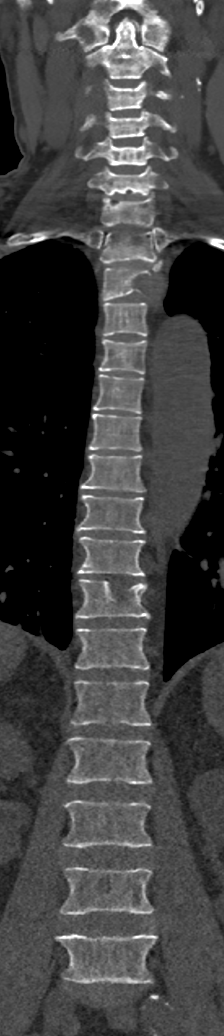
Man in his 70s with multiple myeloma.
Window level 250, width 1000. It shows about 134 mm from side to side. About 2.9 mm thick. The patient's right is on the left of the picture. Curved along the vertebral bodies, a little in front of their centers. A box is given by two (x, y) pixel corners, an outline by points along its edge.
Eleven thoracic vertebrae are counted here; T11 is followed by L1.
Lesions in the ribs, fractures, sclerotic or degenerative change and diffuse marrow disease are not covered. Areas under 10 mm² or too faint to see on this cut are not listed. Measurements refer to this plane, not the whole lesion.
Coronal reconstruction of a spine CT, conventional reconstruction; unenhanced low-dose dual-energy scan.
Vertebrae in view: C1 to L5.
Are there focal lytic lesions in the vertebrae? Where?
| Finding | Size | Location |
|---|---|---|
| lytic lesion | 12 x 8 mm | (78, 26)-(94, 42) |
| lytic lesion | 7 x 3 mm | (112, 58)-(123, 63) |
| lytic lesion | 5 x 3 mm | (111, 235)-(116, 242) |
| lytic lesion | 8 x 6 mm | (131, 235)-(141, 244) |
| lytic lesion | 11 x 9 mm | (132, 274)-(148, 291) |
| lytic lesion | 13 x 5 mm | (133, 885)-(141, 905) |